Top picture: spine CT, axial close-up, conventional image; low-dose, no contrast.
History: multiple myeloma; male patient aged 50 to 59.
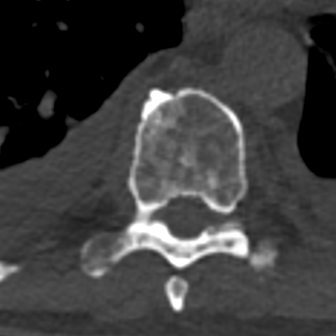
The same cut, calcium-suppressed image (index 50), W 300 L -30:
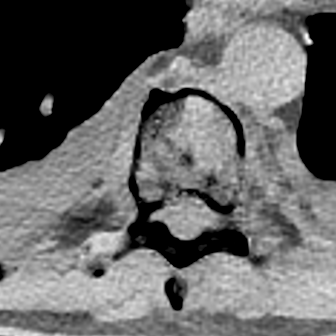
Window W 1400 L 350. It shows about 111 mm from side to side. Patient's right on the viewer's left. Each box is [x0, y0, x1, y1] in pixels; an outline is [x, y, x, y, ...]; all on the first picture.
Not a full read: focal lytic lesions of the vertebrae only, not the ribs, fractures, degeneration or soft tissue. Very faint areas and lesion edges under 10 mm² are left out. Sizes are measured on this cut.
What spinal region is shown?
The slice lies in the thoracic spine.
The slice cuts parts of T8 and T9.
Vertebra: [81, 88, 276, 274].
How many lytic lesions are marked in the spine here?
One osteolytic lesion.
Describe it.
- Osteolytic lesion, 18 mm, seen as 5 separate areas, of which the first was measured, outline [188, 97, 197, 97, 212, 103, 215, 106, 213, 112, 215, 121, 209, 125, 194, 125, 187, 132, 186, 141, 178, 142, 167, 134, 171, 129, 181, 130, 179, 118, 186, 113, 185, 100], outline [223, 123, 229, 123, 232, 126, 235, 141, 227, 148, 222, 148, 212, 142, 210, 150, 215, 155, 215, 164, 211, 168, 204, 168, 196, 158, 199, 149, 196, 139, 207, 134, 214, 134], outline [160, 146, 163, 147, 168, 157, 171, 157, 174, 152, 178, 153, 181, 166, 176, 179, 170, 177, 170, 164, 156, 152], [182, 169, 192, 185] and [142, 163, 155, 176]; attenuation near 70 HU.